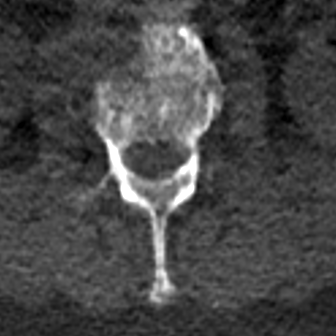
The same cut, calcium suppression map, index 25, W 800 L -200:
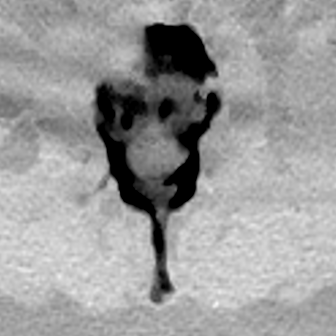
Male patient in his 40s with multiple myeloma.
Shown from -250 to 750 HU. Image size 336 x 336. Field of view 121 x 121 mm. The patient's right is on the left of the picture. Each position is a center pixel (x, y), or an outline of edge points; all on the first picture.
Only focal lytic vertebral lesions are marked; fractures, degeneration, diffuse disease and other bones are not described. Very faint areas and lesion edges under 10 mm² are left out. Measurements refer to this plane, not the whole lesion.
Top picture: axial CT of the spine, zoomed in, standard (polyenergetic) image; unenhanced low-dose dual-energy scan.
Region: lumbar spine.
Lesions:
Focal osteolytic lesion, 5 by 4 mm, at center (211, 82).
Summary: one focal osteolytic lesion.